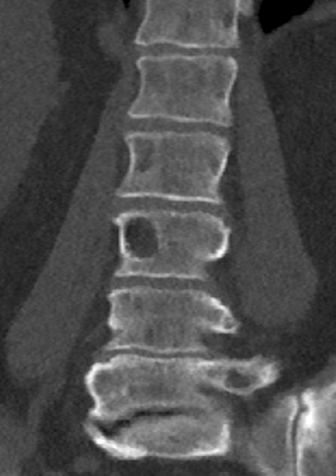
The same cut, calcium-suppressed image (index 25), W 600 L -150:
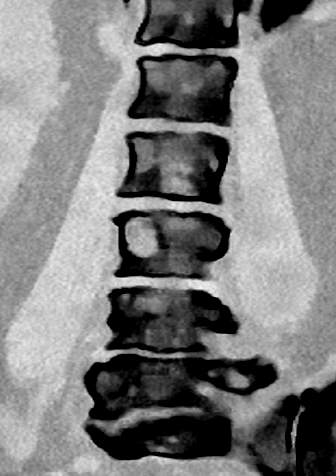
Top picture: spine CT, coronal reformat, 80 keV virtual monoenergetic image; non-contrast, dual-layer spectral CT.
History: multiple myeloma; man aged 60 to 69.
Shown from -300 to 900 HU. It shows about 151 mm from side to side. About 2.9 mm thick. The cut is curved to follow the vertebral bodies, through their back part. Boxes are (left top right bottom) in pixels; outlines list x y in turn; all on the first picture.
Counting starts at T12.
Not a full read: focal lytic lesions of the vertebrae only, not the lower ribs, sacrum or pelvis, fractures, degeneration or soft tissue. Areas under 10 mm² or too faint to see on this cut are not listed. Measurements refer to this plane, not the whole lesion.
Vertebrae in view: T12 to L5.
Levels:
T12: (134 0 246 47)
L1: (128 55 237 126)
L2: (117 131 229 202)
L3: (115 211 229 279)
L4: (106 287 237 353)
L5: (86 355 276 419)
Lesions:
7 x 4 mm focal osteolytic lesion, at (223 12 231 26).
18 x 14 mm focal osteolytic lesion, at (125 218 157 256).